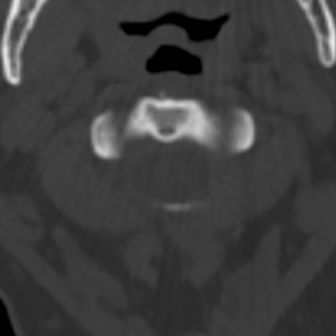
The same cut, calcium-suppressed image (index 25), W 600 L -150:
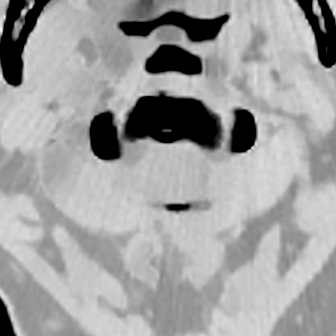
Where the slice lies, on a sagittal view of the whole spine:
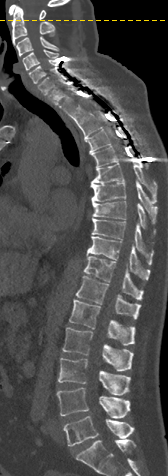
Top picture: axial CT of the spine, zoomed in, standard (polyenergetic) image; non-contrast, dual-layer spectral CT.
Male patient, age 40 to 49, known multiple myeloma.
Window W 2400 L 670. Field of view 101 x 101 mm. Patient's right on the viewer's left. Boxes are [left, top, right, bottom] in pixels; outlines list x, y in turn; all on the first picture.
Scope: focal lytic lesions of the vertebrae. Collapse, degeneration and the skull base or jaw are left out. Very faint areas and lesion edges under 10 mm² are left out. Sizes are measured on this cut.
Levels in the slice: C1 and C2.
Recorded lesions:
No focal lytic lesion is marked on this image.